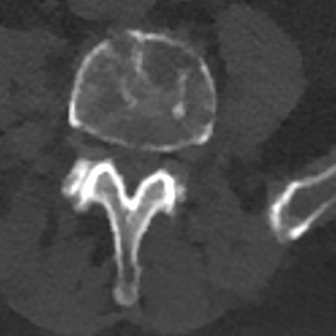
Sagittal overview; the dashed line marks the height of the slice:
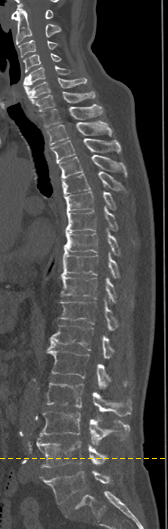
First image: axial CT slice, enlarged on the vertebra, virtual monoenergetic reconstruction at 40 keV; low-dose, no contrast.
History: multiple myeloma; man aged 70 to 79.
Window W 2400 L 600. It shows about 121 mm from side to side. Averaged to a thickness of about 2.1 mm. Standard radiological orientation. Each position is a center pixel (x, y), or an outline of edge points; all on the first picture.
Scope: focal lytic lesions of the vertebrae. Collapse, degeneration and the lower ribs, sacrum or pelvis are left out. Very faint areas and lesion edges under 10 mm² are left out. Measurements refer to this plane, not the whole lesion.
Levels in the slice: L4 and L5.
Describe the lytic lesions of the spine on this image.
Osteolytic lesion, 20 mm, in 2 parts (size of the first), outline (100, 58) (109, 60) (102, 70) (111, 72) (114, 91) (122, 99) (122, 105) (106, 113) (94, 105) (94, 102) (101, 97) (104, 89) (85, 79) (91, 72) (99, 69) and center (120, 70). Osteolytic lesion, 8 mm, at center (121, 48). Osteolytic lesion, 22 mm, in 2 parts (size of the first), center (174, 65) and outline (190, 104) (193, 106) (193, 115) (182, 124) (187, 132) (186, 138) (180, 138) (167, 144) (152, 144) (148, 141) (139, 144) (135, 141) (127, 141) (118, 129) (118, 124) (123, 120) (149, 119) (152, 126) (164, 126) (170, 118) (181, 120) (186, 115). Osteolytic lesion, 6 mm, at center (129, 274).
In all, four osteolytic lesions on this image. The largest measures 22 mm.